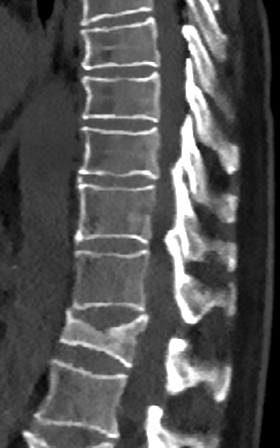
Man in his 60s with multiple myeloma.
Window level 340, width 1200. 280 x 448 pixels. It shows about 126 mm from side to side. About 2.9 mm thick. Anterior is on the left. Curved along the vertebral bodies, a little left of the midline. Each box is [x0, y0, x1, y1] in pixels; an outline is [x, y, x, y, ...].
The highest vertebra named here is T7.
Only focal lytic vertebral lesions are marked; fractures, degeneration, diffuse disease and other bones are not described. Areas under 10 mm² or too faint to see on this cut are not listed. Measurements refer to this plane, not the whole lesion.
Sagittal CT reformat of the spine, monoenergetic 40 keV image; low-dose technique without contrast.
The image shows T7 to L3.
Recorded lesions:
- 5 x 3 mm focal lytic lesion, at [103, 51, 110, 61].
- 15 x 8 mm focal lytic lesion, at [90, 133, 106, 165].
- 8 x 5 mm focal lytic lesion, at [89, 214, 99, 232].
- 5 x 4 mm focal lytic lesion, at [122, 343, 130, 353].